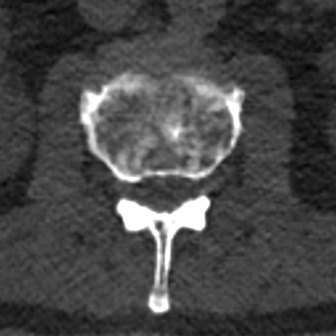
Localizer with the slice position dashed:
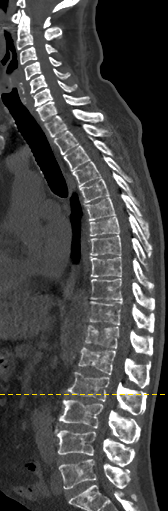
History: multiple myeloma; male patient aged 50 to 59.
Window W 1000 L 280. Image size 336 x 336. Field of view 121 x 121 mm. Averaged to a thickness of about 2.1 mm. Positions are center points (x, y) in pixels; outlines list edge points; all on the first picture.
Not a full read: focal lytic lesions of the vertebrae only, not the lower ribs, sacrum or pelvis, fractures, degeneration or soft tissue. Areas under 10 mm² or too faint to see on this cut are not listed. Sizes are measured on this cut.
First image: axial CT of the spine, zoomed in, standard (polyenergetic) image; non-contrast, dual-layer spectral CT.
The slice passes through L2.
Spine lesions on this image:
Focal osteolytic lesion, 2.3 x 1.3 cm, in 3 parts (size of the first), outline (127, 98) (136, 98) (143, 106) (139, 113) (127, 113) (125, 115) (124, 123) (119, 130) (130, 134) (132, 144) (126, 145) (113, 157) (108, 153) (106, 145) (99, 141) (99, 131) (104, 128) (107, 118) (114, 111) (121, 111) (127, 105), outline (226, 125) (230, 125) (228, 140) (219, 142) (206, 150) (205, 142) (200, 136) (202, 132) (208, 132) (214, 127) (220, 130) and center (206, 159); attenuation near 90 HU. 1.5 x 0.7 cm focal osteolytic lesion, outline (158, 146) (166, 146) (182, 159) (182, 163) (178, 166) (143, 166) (142, 162) (147, 151); attenuation near 130 HU.
Total: two focal osteolytic lesions. Largest: 2.3 x 1.3 cm.